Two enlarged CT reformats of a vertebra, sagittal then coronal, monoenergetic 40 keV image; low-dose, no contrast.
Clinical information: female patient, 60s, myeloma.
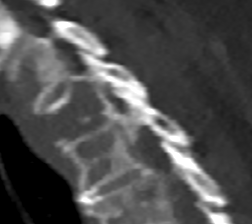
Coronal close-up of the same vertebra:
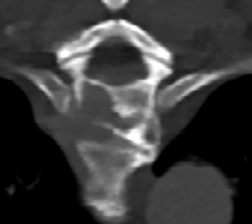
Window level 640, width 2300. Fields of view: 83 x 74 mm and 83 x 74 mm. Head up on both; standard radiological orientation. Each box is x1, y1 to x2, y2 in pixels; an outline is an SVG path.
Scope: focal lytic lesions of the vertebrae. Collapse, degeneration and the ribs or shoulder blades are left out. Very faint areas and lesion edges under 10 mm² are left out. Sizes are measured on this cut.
Region: cervical and thoracic spine.
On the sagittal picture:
- 15 x 8 mm lytic lesion, outline M27 56L33 61V73L39 83V91L30 100L23 99L14 91L19 66L23 58Z.
- 16 x 13 mm lytic lesion, outline M79 80L92 84V89L101 102L99 118L93 119L86 115L80 117L77 122L57 118L56 114L73 97V84Z.
- 17 x 12 mm lytic lesion, outline M102 135L111 140L110 147L101 155L110 161V170L99 180L91 183L88 173L91 166L99 163V159L80 157L76 148L80 143L96 141Z.
- 8 x 5 mm lytic lesion, at x1=135 y1=185 x2=155 y2=202.
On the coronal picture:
21 x 13 mm lytic lesion, outline M85 85L100 87L111 99L112 110L121 118L135 120L133 125L122 129L107 122L96 121L88 126L79 121L75 116V108L84 98Z.
8 x 4 mm lytic lesion, at x1=90 y1=149 x2=106 y2=169.
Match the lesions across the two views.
The lesion at x1=56 y1=80 x2=101 y2=122 (sagittal) is the one at x1=75 y1=85 x2=135 y2=129 (coronal).
The lesion at x1=76 y1=135 x2=111 y2=183 (sagittal) is the one at x1=90 y1=149 x2=106 y2=169 (coronal).